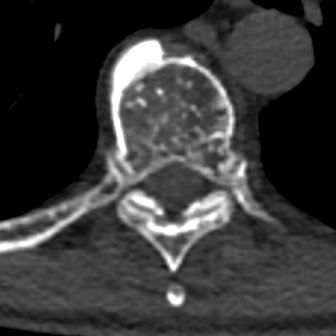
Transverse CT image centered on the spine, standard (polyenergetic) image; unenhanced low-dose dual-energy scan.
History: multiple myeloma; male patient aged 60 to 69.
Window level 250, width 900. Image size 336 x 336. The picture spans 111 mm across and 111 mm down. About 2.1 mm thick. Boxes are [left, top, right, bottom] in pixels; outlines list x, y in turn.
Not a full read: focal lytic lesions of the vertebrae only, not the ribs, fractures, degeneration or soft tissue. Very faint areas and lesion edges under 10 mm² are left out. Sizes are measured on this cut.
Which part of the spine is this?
Thoracic spine.
The vertebra's cross-section is at [111, 40, 234, 270].
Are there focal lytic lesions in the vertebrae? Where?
- 34 by 22 mm focal lytic lesion, in 2 parts (size of the first), outline [165, 67, 175, 71, 175, 82, 183, 87, 192, 84, 183, 78, 183, 67, 204, 76, 205, 85, 213, 91, 211, 109, 222, 112, 212, 125, 206, 128, 195, 125, 193, 132, 188, 133, 185, 130, 188, 112, 200, 117, 203, 111, 179, 94, 175, 95, 175, 103, 168, 110, 148, 118, 145, 133, 140, 134, 123, 124, 120, 109, 144, 108, 146, 100, 141, 95, 144, 79] and [206, 153, 224, 169].